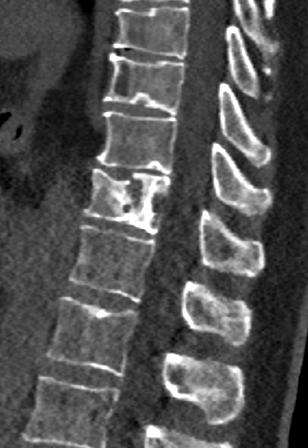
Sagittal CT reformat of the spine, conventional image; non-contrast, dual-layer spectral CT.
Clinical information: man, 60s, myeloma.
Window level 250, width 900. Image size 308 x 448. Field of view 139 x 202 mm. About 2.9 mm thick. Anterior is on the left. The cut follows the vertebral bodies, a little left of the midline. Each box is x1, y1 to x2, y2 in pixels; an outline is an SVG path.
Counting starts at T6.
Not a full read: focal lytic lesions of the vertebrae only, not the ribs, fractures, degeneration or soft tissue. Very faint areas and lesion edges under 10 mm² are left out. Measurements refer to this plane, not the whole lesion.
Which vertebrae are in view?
Vertebrae in view: T6 to L2.
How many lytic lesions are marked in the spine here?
Three focal osteolytic lesions.
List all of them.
- Focal osteolytic lesion, 15 by 6 mm, at x1=114 y1=63 x2=128 y2=95.
- Focal osteolytic lesion, 11 by 7 mm, at x1=127 y1=181 x2=141 y2=205.
- Focal osteolytic lesion, 4 by 3 mm, at x1=154 y1=204 x2=162 y2=210.